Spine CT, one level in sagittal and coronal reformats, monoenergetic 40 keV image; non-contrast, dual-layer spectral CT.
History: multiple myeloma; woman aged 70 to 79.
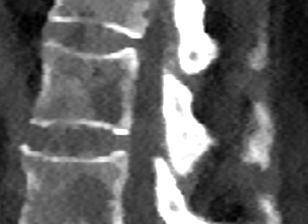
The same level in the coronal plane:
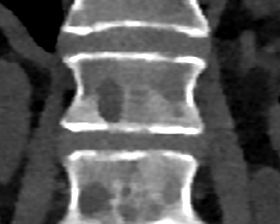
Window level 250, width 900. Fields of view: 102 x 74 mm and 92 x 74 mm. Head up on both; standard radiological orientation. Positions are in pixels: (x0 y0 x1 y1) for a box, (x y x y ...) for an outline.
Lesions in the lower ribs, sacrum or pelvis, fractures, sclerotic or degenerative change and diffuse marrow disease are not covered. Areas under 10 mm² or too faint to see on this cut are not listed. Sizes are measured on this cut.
The pictures show the thoracic and lumbar spine.
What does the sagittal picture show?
Lytic lesion, 1.4 x 1.0 cm, outline (105 84 114 86 115 96 121 100 121 116 113 123 96 119 92 106 92 89). Partly shown lytic lesion, outline (82 173 99 179 112 196 106 202 112 211 112 223 89 223 85 216 78 215 73 208 74 201 69 198 69 194 74 191 73 187).
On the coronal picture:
1.4 x 0.9 cm lytic lesion, outline (114 82 121 88 124 109 118 113 116 122 109 122 100 115 96 89 105 83). Lytic lesion, partly shown, in 2 parts, outline (93 183 109 186 112 195 109 201 112 209 112 223 101 223 99 218 85 218 81 214 78 196 84 187) and (122 201 136 221).
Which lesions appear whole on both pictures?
Sagittal (92 84 121 123) matches coronal (96 82 124 122); AP 10 mm, transverse 9 mm, craniocaudal 13 mm.